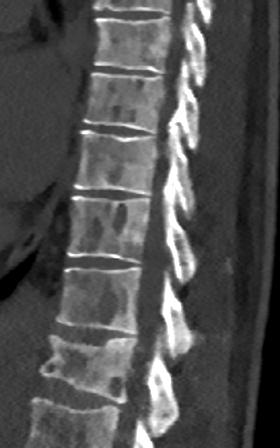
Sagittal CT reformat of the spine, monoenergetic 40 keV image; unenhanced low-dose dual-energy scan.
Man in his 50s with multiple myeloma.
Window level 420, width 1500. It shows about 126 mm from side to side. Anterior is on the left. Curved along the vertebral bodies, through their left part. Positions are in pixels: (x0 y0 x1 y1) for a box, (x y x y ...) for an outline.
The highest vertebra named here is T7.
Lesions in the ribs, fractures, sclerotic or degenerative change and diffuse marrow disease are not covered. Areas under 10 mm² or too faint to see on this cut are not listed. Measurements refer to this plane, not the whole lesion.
The image shows T7 to L2.
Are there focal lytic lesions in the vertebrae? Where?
8 x 4 mm osteolytic lesion, at (111 106 120 121).
6 x 3 mm osteolytic lesion, at (128 110 135 121).
10 x 6 mm osteolytic lesion, at (107 168 122 184).
17 x 8 mm osteolytic lesion, in 2 parts (size of the first), outline (95 217 98 217 98 221 102 227 100 236 94 243 95 248 92 251 80 250 77 246 81 243 85 246 87 242 93 242 95 240 93 237 87 238 87 230 92 228 93 218) and (112 204 125 233).
6 x 4 mm osteolytic lesion, at (105 245 118 253).
22 x 12 mm osteolytic lesion, outline (108 277 110 278 110 289 116 294 118 312 112 316 107 324 104 324 98 320 89 319 88 317 91 310 99 310 101 291).
16 x 13 mm osteolytic lesion, at (60 348 91 376).
9 x 6 mm osteolytic lesion, at (109 377 122 396).
11 x 9 mm osteolytic lesion, in 3 parts (size of the first), (37 409 57 432), (76 430 85 447) and (57 433 69 441).